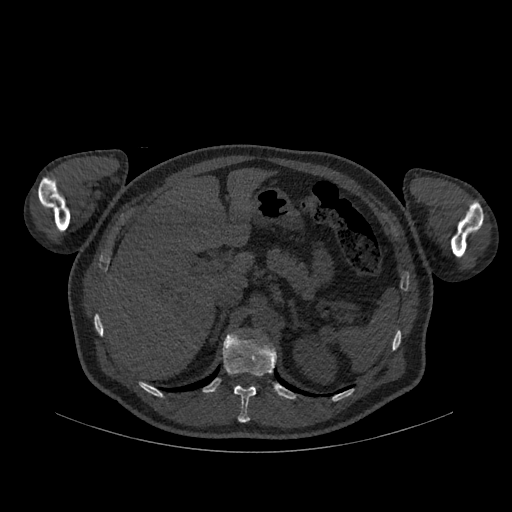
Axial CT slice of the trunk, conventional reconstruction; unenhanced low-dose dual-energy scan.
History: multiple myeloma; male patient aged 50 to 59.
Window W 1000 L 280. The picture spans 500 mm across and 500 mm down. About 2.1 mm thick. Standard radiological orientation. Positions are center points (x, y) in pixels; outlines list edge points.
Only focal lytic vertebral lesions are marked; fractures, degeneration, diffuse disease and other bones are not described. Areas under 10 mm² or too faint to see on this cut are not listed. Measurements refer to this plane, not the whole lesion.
Region: thoracic spine.
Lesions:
No lytic lesion was outlined on this cut.